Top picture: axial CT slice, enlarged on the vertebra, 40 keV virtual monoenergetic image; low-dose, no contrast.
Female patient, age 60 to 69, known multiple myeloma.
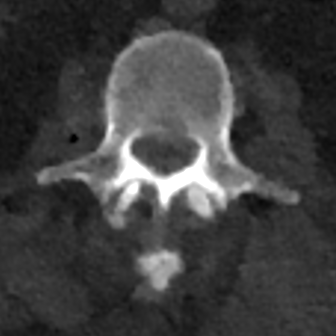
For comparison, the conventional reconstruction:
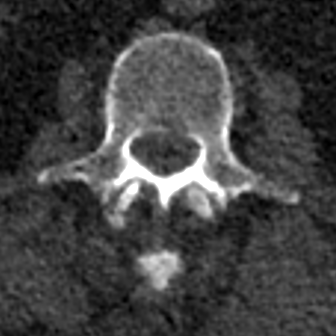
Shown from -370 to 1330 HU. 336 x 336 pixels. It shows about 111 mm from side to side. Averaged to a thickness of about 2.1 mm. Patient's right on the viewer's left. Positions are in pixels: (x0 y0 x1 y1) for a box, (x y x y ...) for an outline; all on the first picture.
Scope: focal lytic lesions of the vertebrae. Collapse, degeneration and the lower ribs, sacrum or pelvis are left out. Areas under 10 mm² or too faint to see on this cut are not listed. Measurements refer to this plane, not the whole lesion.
Lumbar spine.
Lesions:
No lytic lesion is recorded on this cut.